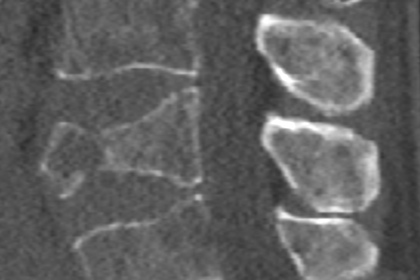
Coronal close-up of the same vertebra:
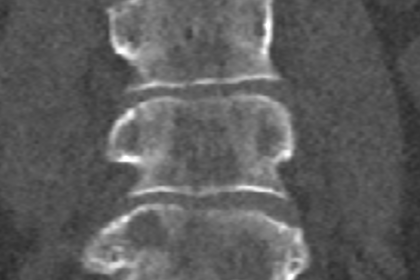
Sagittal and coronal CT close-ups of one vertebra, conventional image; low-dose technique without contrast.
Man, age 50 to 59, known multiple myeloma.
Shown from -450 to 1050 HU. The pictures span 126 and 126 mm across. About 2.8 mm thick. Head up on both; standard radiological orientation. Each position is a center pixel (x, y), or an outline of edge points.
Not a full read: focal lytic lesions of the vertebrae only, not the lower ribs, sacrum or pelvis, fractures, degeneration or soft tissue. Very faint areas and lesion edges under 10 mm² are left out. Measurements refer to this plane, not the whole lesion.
The pictures show the lumbar spine.
Centered on L4. Also in view: L3 and L5.
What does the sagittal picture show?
17 x 11 mm focal lytic lesion, at center (95, 52). Focal lytic lesion, partly visible, at center (164, 24). Focal lytic lesion, 14 x 13 mm, at center (79, 154). 21 x 13 mm focal lytic lesion, at center (170, 144). Focal lytic lesion, 16 x 13 mm, outline (192, 206) (204, 218) (201, 228) (210, 230) (210, 246) (205, 247) (194, 238) (184, 236) (178, 247) (169, 249) (162, 243) (159, 230) (166, 230) (169, 224) (187, 224) (189, 220) (182, 218) (180, 214).
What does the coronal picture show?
15 x 10 mm focal lytic lesion, outline (218, 25) (219, 37) (231, 43) (231, 58) (228, 64) (222, 67) (222, 75) (218, 65) (207, 66) (206, 54) (202, 52) (199, 57) (195, 49) (195, 39) (199, 38) (205, 42) (209, 37) (212, 40) (217, 34). Focal lytic lesion, 28 x 19 mm, seen as 2 separate areas, of which the first was measured, outline (179, 105) (197, 120) (212, 120) (225, 127) (222, 135) (216, 138) (216, 145) (214, 128) (207, 129) (205, 152) (209, 156) (220, 156) (230, 144) (238, 165) (236, 179) (196, 187) (186, 183) (189, 178) (186, 163) (174, 160) (174, 156) (168, 153) (173, 145) (174, 109) and center (167, 174). Focal lytic lesion, 17 x 10 mm, seen as 2 separate areas, of which the first was measured, outline (191, 218) (204, 224) (197, 227) (195, 232) (208, 234) (209, 237) (204, 239) (204, 249) (194, 257) (195, 269) (185, 273) (171, 258) (171, 241) (186, 238) (184, 224) and center (147, 230). Partly visible focal lytic lesion, at center (242, 256).